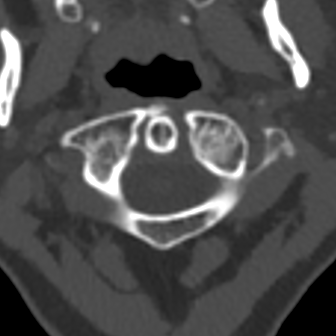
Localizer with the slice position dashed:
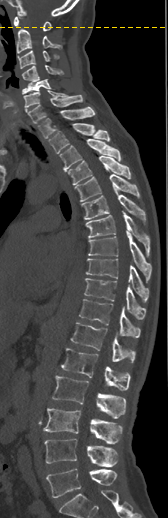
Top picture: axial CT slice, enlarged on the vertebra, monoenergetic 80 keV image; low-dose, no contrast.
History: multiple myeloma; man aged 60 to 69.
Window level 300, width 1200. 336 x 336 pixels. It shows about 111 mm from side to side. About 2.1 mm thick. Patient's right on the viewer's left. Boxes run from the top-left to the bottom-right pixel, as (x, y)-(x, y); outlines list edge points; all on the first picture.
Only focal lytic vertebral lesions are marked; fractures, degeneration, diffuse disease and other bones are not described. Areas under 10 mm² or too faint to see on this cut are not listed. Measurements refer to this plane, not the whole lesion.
Levels in the slice: C1 and C2.
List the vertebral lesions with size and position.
No lytic lesion is recorded on this cut.